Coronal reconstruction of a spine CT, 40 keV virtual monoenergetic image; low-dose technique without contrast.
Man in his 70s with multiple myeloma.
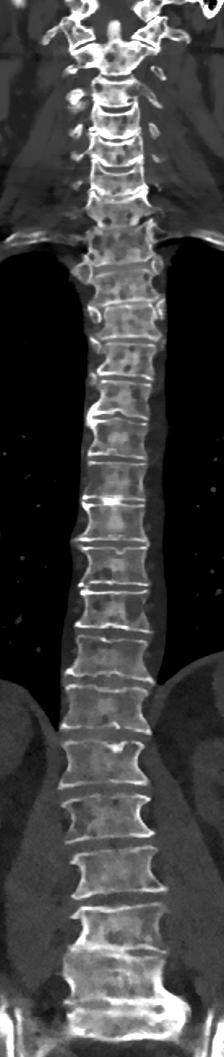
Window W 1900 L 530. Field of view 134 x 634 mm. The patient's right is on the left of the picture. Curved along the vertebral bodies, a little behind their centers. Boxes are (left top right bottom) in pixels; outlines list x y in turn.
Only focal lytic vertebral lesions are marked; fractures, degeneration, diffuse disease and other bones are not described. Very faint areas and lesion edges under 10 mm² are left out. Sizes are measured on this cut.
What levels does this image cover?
Vertebrae in view: C1 to L5.
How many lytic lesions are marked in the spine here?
28 osteolytic lesions.
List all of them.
- 0.6 x 0.4 cm osteolytic lesion, at (81 54 90 63).
- 0.6 x 0.5 cm osteolytic lesion, at (105 53 114 61).
- 0.6 x 0.4 cm osteolytic lesion, at (95 84 101 90).
- 0.8 x 0.4 cm osteolytic lesion, at (127 88 139 94).
- 0.9 x 0.4 cm osteolytic lesion, at (119 116 127 130).
- 0.5 x 0.3 cm osteolytic lesion, at (117 156 121 163).
- 0.5 x 0.4 cm osteolytic lesion, at (103 217 110 224).
- 1.2 x 0.6 cm osteolytic lesion, at (92 236 103 254).
- 1.0 x 0.4 cm osteolytic lesion, in 2 parts (size of the first), (138 228 145 244) and (120 234 130 239).
- 0.5 x 0.3 cm osteolytic lesion, at (110 278 114 285).
- 0.6 x 0.4 cm osteolytic lesion, at (120 290 126 298).
- 0.7 x 0.3 cm osteolytic lesion, at (114 353 124 359).
- 0.5 x 0.3 cm osteolytic lesion, at (125 365 130 371).
- 1.1 x 0.4 cm osteolytic lesion, at (140 356 147 373).
- 0.5 x 0.3 cm osteolytic lesion, in 2 parts (size of the first), (110 401 117 406) and (107 393 115 397).
- 1.5 x 0.6 cm osteolytic lesion, at (132 389 145 411).
- 1.3 x 0.8 cm osteolytic lesion, at (97 423 109 443).
- 1.0 x 0.6 cm osteolytic lesion, at (130 433 140 448).
- 2.0 x 1.0 cm osteolytic lesion, at (86 465 103 494).
- 0.5 x 0.3 cm osteolytic lesion, at (118 471 123 478).
- 1.6 x 0.6 cm osteolytic lesion, at (128 469 138 494).
- 1.1 x 0.7 cm osteolytic lesion, at (93 568 111 579).
- 0.7 x 0.5 cm osteolytic lesion, at (92 600 101 610).
- 1.6 x 1.1 cm osteolytic lesion, at (125 595 143 621).
- 0.8 x 0.3 cm osteolytic lesion, in 2 parts (size of the first), (101 643 113 648) and (91 643 96 649).
- 1.2 x 0.7 cm osteolytic lesion, in 3 parts (size of the first), (74 815 86 834), (72 801 84 809) and (86 815 93 821).
- 0.6 x 0.3 cm osteolytic lesion, at (148 882 158 886).
- 0.9 x 0.7 cm osteolytic lesion, at (105 931 119 942).